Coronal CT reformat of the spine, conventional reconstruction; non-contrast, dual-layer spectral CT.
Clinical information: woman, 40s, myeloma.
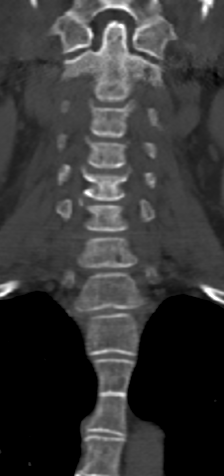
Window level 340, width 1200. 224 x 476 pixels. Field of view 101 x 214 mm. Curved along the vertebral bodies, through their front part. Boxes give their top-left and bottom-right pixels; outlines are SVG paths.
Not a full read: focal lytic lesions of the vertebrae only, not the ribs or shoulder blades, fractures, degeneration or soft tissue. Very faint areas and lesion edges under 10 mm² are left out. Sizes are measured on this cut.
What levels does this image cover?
Vertebrae in view: C1 to T5.
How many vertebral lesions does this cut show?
Two focal osteolytic lesions.
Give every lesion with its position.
- Focal osteolytic lesion, 8 x 4 mm, at x1=107 y1=63 x2=119 y2=77.
- Focal osteolytic lesion, 5 x 3 mm, at x1=117 y1=379 x2=123 y2=388.